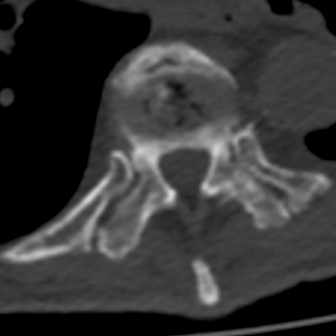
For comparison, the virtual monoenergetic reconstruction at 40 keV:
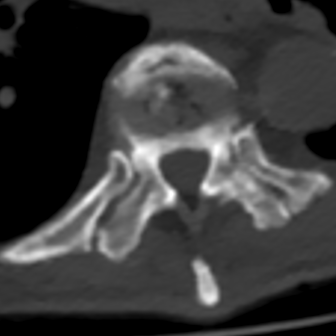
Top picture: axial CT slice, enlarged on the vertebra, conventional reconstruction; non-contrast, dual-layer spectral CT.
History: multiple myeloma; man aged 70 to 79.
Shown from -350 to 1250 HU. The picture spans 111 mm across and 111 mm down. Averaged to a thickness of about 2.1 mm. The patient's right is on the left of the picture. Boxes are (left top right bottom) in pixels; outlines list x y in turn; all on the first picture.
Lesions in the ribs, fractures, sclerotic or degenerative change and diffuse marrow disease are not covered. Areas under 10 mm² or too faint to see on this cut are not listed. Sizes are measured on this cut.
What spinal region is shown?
The slice lies in the thoracic spine.
Levels in the slice: T9 and T10.
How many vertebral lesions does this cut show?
No lytic lesion was outlined on this cut.